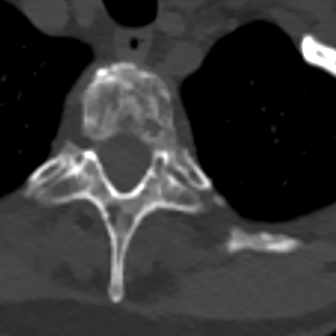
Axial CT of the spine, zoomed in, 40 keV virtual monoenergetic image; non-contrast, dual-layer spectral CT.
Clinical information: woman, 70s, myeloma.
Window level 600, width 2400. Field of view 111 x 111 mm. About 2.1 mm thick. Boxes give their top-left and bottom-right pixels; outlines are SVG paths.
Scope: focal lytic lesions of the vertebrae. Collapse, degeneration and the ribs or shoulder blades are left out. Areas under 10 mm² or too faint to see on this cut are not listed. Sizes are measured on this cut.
The slice lies in the thoracic spine.
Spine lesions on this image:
7 mm osteolytic lesion, seen as 2 separate areas, of which the first was measured, x1=143 y1=119 x2=160 y2=136 and x1=158 y1=97 x2=169 y2=114.
Total: one osteolytic lesion.